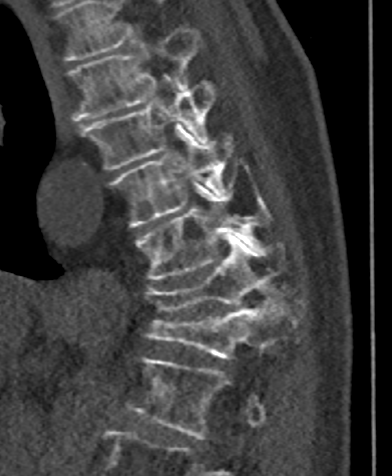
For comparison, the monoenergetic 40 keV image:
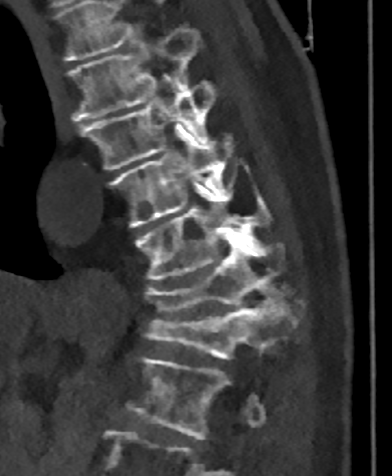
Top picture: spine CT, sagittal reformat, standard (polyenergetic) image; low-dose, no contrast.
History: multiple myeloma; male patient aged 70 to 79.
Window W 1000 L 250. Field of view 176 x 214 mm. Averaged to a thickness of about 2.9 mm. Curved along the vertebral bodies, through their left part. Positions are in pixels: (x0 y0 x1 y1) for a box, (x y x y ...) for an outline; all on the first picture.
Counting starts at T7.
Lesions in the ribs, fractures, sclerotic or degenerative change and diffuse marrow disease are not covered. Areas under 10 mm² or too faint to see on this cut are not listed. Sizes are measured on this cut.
The image shows T7 to L3.
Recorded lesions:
| Label | Size on this cut | Position |
|---|---|---|
| osteolytic lesion | 5 mm | (171 41 180 46) |
| osteolytic lesion | 6 mm | (151 114 161 123) |
| osteolytic lesion | 8 mm | (138 203 152 220) |
| osteolytic lesion | 7 mm | (164 231 172 246) |
| osteolytic lesion | 12 mm | outline (187 219 195 221 200 226 204 233 204 237 187 240 181 238 183 223) |
| osteolytic lesion | 15 mm | outline (240 184 249 186 256 200 256 208 254 211 245 215 241 215 238 212 230 212 228 208 229 202 233 199 233 194) |
| osteolytic lesion | 13 mm | outline (218 275 222 277 227 276 234 280 230 290 225 295 210 294 207 291 212 280) |
| osteolytic lesion | 12 mm | (201 333 227 347) |
| osteolytic lesion | 16 mm | seen as 2 separate areas, of which the first was measured, (177 371 212 390) and (175 388 191 403) |
| osteolytic lesion | partly visible | outline (133 443 146 450 163 451 166 460 172 457 172 460 177 464 187 459 189 462 185 469 185 475 110 475 124 467 123 447) |